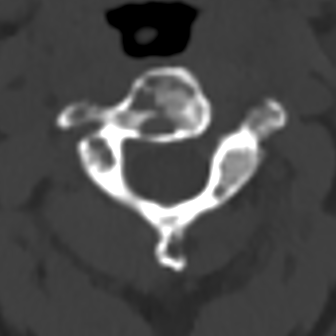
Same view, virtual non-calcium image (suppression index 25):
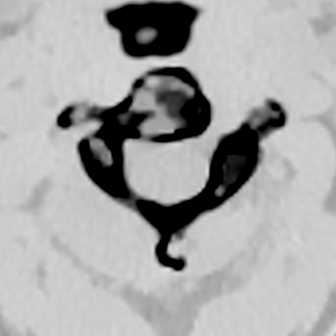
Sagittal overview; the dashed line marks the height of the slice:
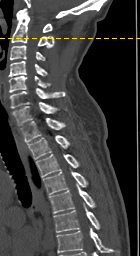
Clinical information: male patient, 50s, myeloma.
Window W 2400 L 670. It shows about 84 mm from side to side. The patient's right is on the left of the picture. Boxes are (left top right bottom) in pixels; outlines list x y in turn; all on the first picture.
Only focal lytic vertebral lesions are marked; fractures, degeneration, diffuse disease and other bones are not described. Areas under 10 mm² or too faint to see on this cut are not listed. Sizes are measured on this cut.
Top picture: axial CT of the spine, zoomed in, 40 keV virtual monoenergetic image; low-dose, no contrast.
The slice passes through C2.
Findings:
Osteolytic lesion, 1.4 x 0.7 cm, outline (138 91 145 91 154 97 155 104 165 111 173 123 173 132 144 131 144 123 155 112 133 109).
Total: one osteolytic lesion.